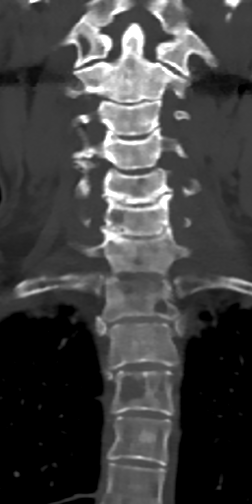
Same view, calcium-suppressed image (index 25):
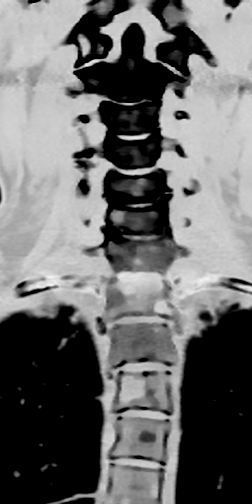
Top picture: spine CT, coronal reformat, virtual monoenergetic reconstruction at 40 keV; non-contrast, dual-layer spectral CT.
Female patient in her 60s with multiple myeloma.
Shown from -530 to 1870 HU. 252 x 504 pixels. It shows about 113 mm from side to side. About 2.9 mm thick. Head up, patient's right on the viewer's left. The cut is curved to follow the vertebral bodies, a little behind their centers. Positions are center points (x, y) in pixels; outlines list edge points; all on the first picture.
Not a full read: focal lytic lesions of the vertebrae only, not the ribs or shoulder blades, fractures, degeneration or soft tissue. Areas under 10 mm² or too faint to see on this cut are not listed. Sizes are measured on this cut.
Levels shown: C1 to T5.
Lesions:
Focal lytic lesion, 7 by 5 mm, at center (117, 217). 7 by 6 mm focal lytic lesion, at center (160, 306). Focal lytic lesion, 14 by 11 mm, at center (131, 389). Focal lytic lesion, 5 by 3 mm, at center (153, 491).
Total: four focal lytic lesions. Largest: 14 by 11 mm.